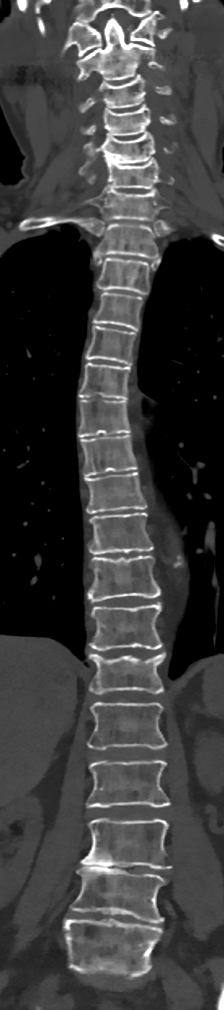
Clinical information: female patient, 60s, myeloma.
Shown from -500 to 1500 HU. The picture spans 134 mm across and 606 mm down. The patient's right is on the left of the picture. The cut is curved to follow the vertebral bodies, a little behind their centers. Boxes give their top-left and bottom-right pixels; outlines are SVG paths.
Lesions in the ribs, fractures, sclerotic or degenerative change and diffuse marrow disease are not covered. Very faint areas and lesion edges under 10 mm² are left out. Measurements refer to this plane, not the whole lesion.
Coronal reconstruction of a spine CT, virtual monoenergetic reconstruction at 40 keV; low-dose technique without contrast.
Vertebrae in view: C1 to L5.
Spine lesions on this image:
[{"label": "lytic lesion", "size": "6 by 3 mm", "location": "x1=102 y1=89 x2=112 y2=94"},
{"label": "lytic lesion", "size": "8 by 6 mm", "location": "x1=128 y1=83 x2=138 y2=95"},
{"label": "lytic lesion", "size": "9 by 6 mm", "location": "x1=137 y1=139 x2=149 y2=151"},
{"label": "lytic lesion", "size": "6 by 4 mm", "location": "x1=144 y1=167 x2=153 y2=174"},
{"label": "lytic lesion", "size": "7 by 4 mm", "location": "x1=103 y1=274 x2=109 y2=284"},
{"label": "lytic lesion", "size": "7 by 3 mm", "location": "x1=140 y1=276 x2=144 y2=287"},
{"label": "lytic lesion", "size": "15 by 6 mm", "location": "x1=90 y1=331 x2=102 y2=354"},
{"label": "lytic lesion", "size": "8 by 4 mm", "location": "x1=89 y1=383 x2=100 y2=390"},
{"label": "lytic lesion", "size": "8 by 3 mm", "location": "x1=92 y1=401 x2=97 y2=413"},
{"label": "lytic lesion", "size": "11 by 3 mm", "location": "in 2 parts (size of the first), x1=93 y1=454 x2=98 y2=471 and x1=100 y1=460 x2=104 y2=468"},
{"label": "lytic lesion", "size": "9 by 5 mm", "location": "x1=125 y1=518 x2=133 y2=532"},
{"label": "lytic lesion", "size": "5 by 3 mm", "location": "x1=110 y1=582 x2=116 y2=589"},
{"label": "lytic lesion", "size": "18 by 11 mm", "location": "x1=131 y1=564 x2=149 y2=591"},
{"label": "lytic lesion", "size": "6 by 4 mm", "location": "x1=91 y1=736 x2=99 y2=745"},
{"label": "lytic lesion", "size": "10 by 4 mm", "location": "x1=115 y1=727 x2=121 y2=742"},
{"label": "lytic lesion", "size": "7 by 3 mm", "location": "x1=97 y1=778 x2=102 y2=789"},
{"label": "lytic lesion", "size": "6 by 3 mm", "location": "x1=129 y1=791 x2=138 y2=796"},
{"label": "lytic lesion", "size": "7 by 4 mm", "location": "x1=98 y1=824 x2=104 y2=834"},
{"label": "lytic lesion", "size": "6 by 4 mm", "location": "x1=164 y1=857 x2=170 y2=864"},
{"label": "lytic lesion", "size": "8 by 6 mm", "location": "in 3 parts (size of the first), x1=95 y1=897 x2=106 y2=906, x1=118 y1=878 x2=131 y2=886 and x1=97 y1=877 x2=105 y2=884"},
{"label": "lytic lesion", "size": "10 by 8 mm", "location": "x1=84 y1=925 x2=98 y2=937"},
{"label": "lytic lesion", "size": "8 by 4 mm", "location": "x1=107 y1=945 x2=117 y2=955"},
{"label": "lytic lesion", "size": "13 by 10 mm", "location": "x1=125 y1=928 x2=142 y2=949"}]